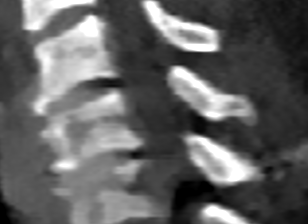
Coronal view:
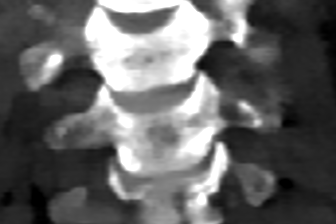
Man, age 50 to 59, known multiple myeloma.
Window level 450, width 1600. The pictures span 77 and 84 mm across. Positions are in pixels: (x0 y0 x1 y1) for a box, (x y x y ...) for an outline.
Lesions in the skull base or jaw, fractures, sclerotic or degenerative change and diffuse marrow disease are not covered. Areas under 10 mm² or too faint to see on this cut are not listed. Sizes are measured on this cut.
Sagittal and coronal CT close-ups of one vertebra, monoenergetic 40 keV image; unenhanced low-dose dual-energy scan.
Region: cervical spine.
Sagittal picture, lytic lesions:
9 by 5 mm lytic lesion, at (70 121 93 153).
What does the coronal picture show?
- 9 by 8 mm lytic lesion, at (146 124 178 158).
- 5 by 3 mm lytic lesion, at (172 192 184 213).
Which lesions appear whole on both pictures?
The lesion at (70 121 93 153) (sagittal) is the one at (146 124 178 158) (coronal): 6 mm front to back, 8 mm side to side, 9 mm tall.